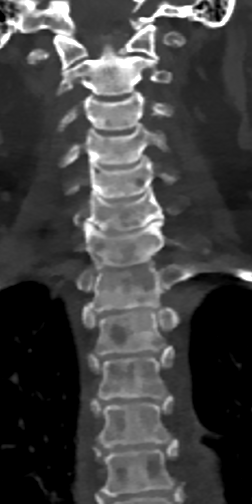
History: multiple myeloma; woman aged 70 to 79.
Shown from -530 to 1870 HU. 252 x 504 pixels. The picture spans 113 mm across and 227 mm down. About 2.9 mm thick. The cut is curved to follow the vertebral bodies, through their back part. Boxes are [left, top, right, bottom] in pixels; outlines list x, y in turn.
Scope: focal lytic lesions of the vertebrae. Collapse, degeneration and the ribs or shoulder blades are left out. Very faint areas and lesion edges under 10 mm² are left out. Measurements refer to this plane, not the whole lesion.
Spine CT, coronal reformat, 40 keV virtual monoenergetic image; low-dose technique without contrast.
Vertebrae in view: C1 to T6.
Levels:
C1: [27, 24, 185, 69]
C2: [58, 56, 172, 95]
C3: [59, 91, 172, 130]
C4: [60, 124, 165, 166]
C5: [66, 157, 176, 198]
C6: [73, 189, 178, 230]
C7: [84, 222, 206, 267]
T1: [91, 266, 161, 312]
T2: [95, 312, 163, 354]
T3: [97, 356, 165, 399]
T4: [99, 403, 169, 446]
T5: [101, 450, 174, 495]
T6: [114, 498, 172, 503]
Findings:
[{"label": "osteolytic lesion", "size": "4 mm", "location": "[136, 178, 144, 186]"},
{"label": "osteolytic lesion", "size": "10 mm", "location": "[112, 325, 126, 344]"},
{"label": "osteolytic lesion", "size": "12 mm", "location": "[110, 363, 133, 378]"},
{"label": "osteolytic lesion", "size": "5 mm", "location": "[116, 421, 124, 430]"},
{"label": "osteolytic lesion", "size": "8 mm", "location": "[116, 467, 126, 483]"},
{"label": "osteolytic lesion", "size": "8 mm", "location": "[147, 460, 159, 477]"}]